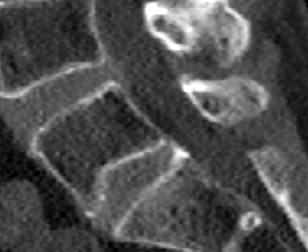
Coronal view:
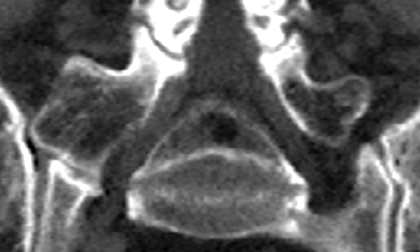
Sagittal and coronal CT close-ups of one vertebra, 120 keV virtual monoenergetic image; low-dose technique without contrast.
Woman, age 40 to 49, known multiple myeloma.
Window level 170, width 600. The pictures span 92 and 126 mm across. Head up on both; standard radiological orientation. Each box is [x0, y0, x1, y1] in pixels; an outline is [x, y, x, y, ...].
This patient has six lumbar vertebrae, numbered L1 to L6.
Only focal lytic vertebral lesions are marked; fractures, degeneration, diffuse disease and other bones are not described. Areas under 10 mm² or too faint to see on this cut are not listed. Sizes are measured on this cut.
Lumbar spine.
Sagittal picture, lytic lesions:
Focal osteolytic lesion, 17 by 6 mm, outline [109, 92, 123, 99, 127, 110, 145, 124, 146, 133, 138, 130, 136, 136, 132, 137, 119, 126, 115, 119, 118, 107, 105, 98].
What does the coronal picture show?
Focal osteolytic lesion, 16 by 9 mm, outline [117, 114, 129, 114, 130, 119, 114, 139, 98, 147, 84, 144, 92, 118, 110, 118]. 16 by 8 mm focal osteolytic lesion, outline [209, 112, 236, 120, 239, 132, 233, 140, 215, 141, 208, 129, 192, 129, 187, 125, 188, 122, 199, 124].
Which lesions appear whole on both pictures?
The lesion at [105, 92, 147, 137] (sagittal) is the one at [187, 112, 239, 142] (coronal): 13 mm front to back, 16 mm side to side, 14 mm tall.